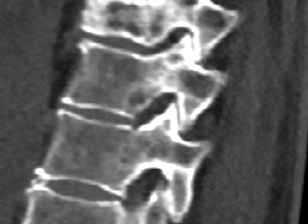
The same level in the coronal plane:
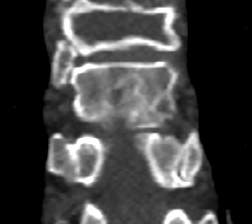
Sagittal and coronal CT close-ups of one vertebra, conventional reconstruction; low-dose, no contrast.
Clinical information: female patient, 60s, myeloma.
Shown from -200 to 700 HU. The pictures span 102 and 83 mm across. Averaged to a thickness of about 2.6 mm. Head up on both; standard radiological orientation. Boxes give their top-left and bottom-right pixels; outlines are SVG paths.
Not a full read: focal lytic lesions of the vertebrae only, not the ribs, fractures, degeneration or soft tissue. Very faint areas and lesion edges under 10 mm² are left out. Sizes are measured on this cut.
Thoracic spine.
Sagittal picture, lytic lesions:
12 x 4 mm osteolytic lesion, in 2 parts (size of the first), x1=108 y1=18 x2=142 y2=34 and x1=108 y1=3 x2=132 y2=13.
8 x 5 mm osteolytic lesion, at x1=204 y1=10 x2=224 y2=27.
7 x 4 mm osteolytic lesion, at x1=114 y1=59 x2=131 y2=72.
6 x 4 mm osteolytic lesion, at x1=129 y1=92 x2=144 y2=106.
5 x 4 mm osteolytic lesion, at x1=177 y1=149 x2=192 y2=160.
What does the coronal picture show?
32 x 11 mm osteolytic lesion, at x1=74 y1=11 x2=169 y2=43; mean about 20 HU.
6 x 4 mm osteolytic lesion, at x1=157 y1=100 x2=171 y2=115.
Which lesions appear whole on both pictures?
The lesion at x1=129 y1=92 x2=144 y2=106 (sagittal) is the one at x1=157 y1=100 x2=171 y2=115 (coronal): 5 mm front to back, 5 mm side to side, 5 mm tall.